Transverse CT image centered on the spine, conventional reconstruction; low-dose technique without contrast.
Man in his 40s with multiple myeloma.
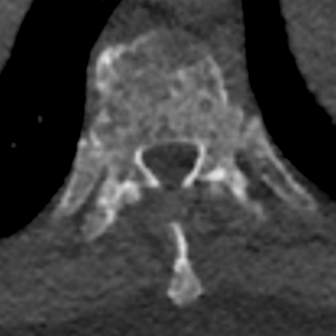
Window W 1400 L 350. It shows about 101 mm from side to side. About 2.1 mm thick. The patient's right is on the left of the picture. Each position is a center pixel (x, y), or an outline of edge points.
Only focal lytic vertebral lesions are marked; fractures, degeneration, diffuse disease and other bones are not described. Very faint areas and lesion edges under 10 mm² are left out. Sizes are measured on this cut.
Region: thoracic spine.
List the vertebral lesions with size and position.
| Label | Size on this cut | Position |
|---|---|---|
| focal osteolytic lesion | 10 by 8 mm | outline (107, 103) (128, 114) (128, 123) (117, 125) (110, 134) (104, 134) (100, 130) (101, 126) (111, 121) (106, 109) |
| focal osteolytic lesion | 20 by 14 mm | outline (136, 51) (140, 51) (147, 58) (145, 69) (154, 71) (159, 79) (180, 81) (179, 88) (172, 82) (167, 85) (169, 98) (151, 105) (148, 97) (137, 89) (133, 89) (131, 94) (124, 98) (122, 91) (113, 87) (122, 75) (123, 55) |
| focal osteolytic lesion | 15 by 9 mm | center (180, 50) |
| focal osteolytic lesion | 7 by 5 mm | center (205, 79) |